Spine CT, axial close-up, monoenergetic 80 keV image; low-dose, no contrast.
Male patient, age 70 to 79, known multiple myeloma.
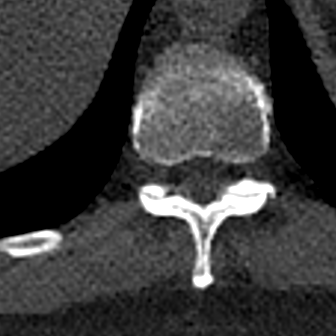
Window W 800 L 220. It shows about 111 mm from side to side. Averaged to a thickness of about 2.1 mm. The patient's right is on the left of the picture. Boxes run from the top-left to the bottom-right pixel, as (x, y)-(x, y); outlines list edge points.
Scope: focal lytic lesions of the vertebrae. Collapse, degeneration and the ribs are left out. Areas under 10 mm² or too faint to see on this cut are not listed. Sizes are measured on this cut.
Thoracic spine.
The vertebra's cross-section is at (132, 65)-(274, 286).
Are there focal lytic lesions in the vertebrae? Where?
No focal lytic lesion is marked on this image.